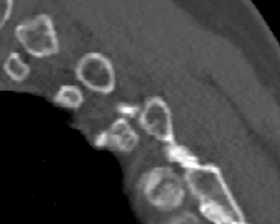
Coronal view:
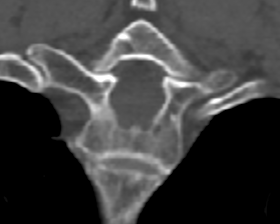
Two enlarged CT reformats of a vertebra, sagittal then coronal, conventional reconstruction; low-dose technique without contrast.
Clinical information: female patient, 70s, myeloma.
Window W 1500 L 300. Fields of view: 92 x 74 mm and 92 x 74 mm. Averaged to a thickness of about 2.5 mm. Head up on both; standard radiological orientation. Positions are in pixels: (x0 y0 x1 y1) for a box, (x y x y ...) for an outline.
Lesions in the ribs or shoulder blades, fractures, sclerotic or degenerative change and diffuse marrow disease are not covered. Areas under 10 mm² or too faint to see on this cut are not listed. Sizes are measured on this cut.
Region: thoracic spine.
Centered on T2. Also in view: T1, T3 and T4.
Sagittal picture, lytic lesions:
- Focal osteolytic lesion, 8 mm, at (85 63 106 84).
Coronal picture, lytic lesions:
- Focal osteolytic lesion, 12 mm, outline (61 62 78 72 87 81 80 85 63 79 56 66).
- Focal osteolytic lesion, 8 mm, at (120 186 138 206).
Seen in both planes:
The lesion at (85 63 106 84) (sagittal) is the one at (56 62 87 85) (coronal).